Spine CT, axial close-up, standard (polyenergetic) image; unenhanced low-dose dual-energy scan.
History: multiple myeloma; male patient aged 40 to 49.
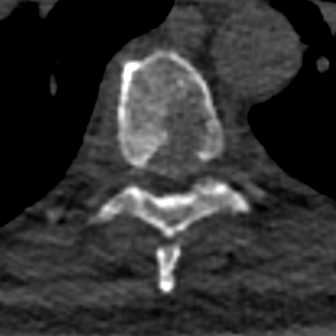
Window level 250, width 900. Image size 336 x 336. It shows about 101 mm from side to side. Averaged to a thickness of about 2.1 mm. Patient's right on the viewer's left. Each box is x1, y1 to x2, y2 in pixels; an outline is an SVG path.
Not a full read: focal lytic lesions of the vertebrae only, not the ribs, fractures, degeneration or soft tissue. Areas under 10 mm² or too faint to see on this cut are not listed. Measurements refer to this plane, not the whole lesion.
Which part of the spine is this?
The slice lies in the thoracic spine.
Levels in the slice: T6 and T7.
T7 lies at x1=99 y1=51 x2=247 y2=235.
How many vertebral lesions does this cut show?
One osteolytic lesion.
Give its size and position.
- 19 mm osteolytic lesion, at x1=161 y1=90 x2=208 y2=151; about 70 HU inside.